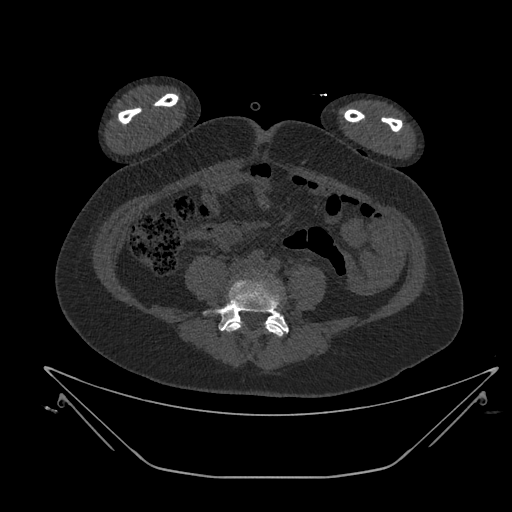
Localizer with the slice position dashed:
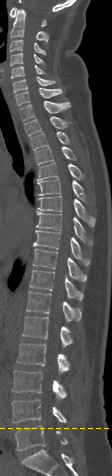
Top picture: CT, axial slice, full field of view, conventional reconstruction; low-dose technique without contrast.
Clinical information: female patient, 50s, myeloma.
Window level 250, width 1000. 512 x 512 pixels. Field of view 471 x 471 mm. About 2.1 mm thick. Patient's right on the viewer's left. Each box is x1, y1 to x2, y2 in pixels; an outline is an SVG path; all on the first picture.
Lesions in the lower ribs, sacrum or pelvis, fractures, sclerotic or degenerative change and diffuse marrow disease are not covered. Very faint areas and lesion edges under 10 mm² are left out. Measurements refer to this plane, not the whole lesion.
The slice cuts parts of L4 and L5.
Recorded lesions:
No lytic lesion was outlined on this cut.